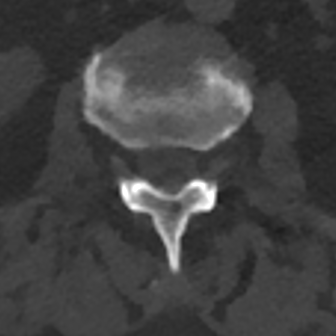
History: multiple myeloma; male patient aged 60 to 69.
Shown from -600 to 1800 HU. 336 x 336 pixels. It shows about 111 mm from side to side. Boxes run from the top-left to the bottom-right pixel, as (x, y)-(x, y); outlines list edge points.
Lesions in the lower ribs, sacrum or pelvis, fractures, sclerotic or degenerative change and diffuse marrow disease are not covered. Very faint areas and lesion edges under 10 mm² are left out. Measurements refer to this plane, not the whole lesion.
Axial CT of the spine, zoomed in, virtual monoenergetic reconstruction at 40 keV; low-dose technique without contrast.
Lumbar spine.
Vertebra: (84, 57)-(251, 270).
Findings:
No focal lytic lesion is marked on this image.